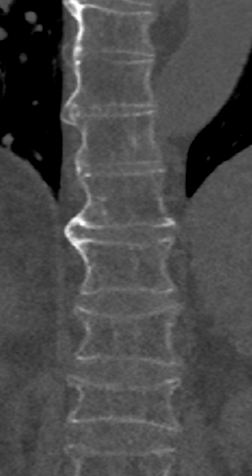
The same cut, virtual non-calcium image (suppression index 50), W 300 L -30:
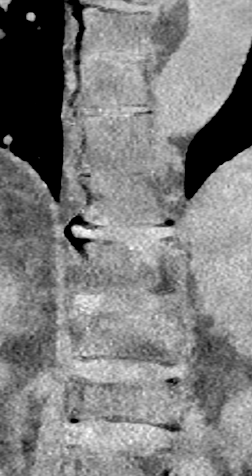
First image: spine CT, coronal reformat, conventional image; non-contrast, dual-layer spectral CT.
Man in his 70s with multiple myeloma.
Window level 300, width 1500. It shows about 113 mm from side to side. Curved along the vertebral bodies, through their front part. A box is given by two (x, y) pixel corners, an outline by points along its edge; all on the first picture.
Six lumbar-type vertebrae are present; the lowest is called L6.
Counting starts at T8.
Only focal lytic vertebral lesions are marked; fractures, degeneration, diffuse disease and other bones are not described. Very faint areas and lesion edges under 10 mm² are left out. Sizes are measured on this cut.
Levels shown: T8 to L3.
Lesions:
Lytic lesion, 20 by 14 mm, outline (104, 14) (112, 15) (114, 17) (116, 22) (114, 25) (115, 28) (118, 28) (122, 21) (128, 22) (132, 28) (136, 26) (137, 29) (135, 33) (128, 40) (124, 38) (118, 39) (116, 43) (111, 46) (98, 44) (95, 37) (103, 35) (101, 31) (103, 29) (103, 24) (101, 21) (105, 19).
Lytic lesion, 24 by 16 mm, seen as 2 separate areas, of which the first was measured, outline (96, 61) (108, 62) (116, 66) (116, 70) (124, 75) (122, 93) (118, 101) (111, 98) (104, 102) (93, 94) (93, 91) (87, 85) (82, 83) (80, 65) (83, 62) and outline (104, 118) (109, 121) (117, 118) (122, 120) (121, 128) (124, 131) (124, 140) (120, 144) (119, 152) (110, 149) (108, 156) (100, 161) (92, 162) (88, 154) (89, 127) (94, 120).
Lytic lesion, 8 by 6 mm, at (136, 117)-(148, 134).
Lytic lesion, 14 by 7 mm, at (89, 178)-(119, 194).
Lytic lesion, 15 by 11 mm, at (130, 197)-(160, 220).
Lytic lesion, 17 by 7 mm, seen as 2 separate areas, of which the first was measured, (97, 253)-(132, 269) and (114, 272)-(126, 276).
Lytic lesion, 14 by 12 mm, outline (104, 326) (107, 326) (112, 330) (111, 336) (113, 341) (110, 343) (111, 354) (94, 351) (93, 348) (95, 344) (92, 342) (89, 346) (86, 346) (89, 342) (101, 342) (100, 339) (95, 338) (95, 335) (100, 331) (100, 328).
Lytic lesion, 12 by 10 mm, at (143, 313)-(165, 337).
Lytic lesion, 7 by 5 mm, at (127, 460)-(139, 471).